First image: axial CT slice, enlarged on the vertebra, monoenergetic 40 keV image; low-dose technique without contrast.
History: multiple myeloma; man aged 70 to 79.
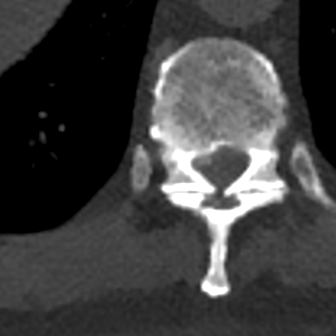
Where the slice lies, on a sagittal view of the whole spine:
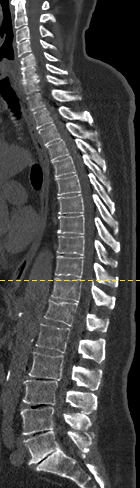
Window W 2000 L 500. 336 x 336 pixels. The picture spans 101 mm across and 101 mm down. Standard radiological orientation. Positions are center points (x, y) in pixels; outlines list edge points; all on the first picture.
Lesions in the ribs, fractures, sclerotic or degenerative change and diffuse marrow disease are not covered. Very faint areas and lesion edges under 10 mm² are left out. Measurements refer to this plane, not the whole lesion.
The slice cuts parts of T10 and T11.
Recorded lesions:
No lytic lesion is recorded on this cut.